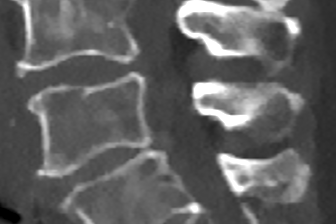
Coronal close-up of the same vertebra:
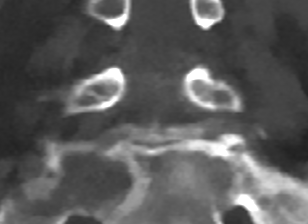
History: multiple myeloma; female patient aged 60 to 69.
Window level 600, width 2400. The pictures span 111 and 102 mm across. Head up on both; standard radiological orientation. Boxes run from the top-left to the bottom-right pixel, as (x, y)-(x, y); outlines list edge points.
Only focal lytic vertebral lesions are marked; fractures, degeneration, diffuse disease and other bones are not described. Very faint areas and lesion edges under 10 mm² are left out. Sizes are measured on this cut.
Sagittal and coronal CT close-ups of one vertebra, monoenergetic 40 keV image; non-contrast, dual-layer spectral CT.
Region: lumbar spine.
The pictures are centered on L5. Also in view: L4.
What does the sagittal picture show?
Osteolytic lesion, 0.8 x 0.5 cm, at (140, 159)-(154, 179).
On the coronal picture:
1.0 x 0.6 cm osteolytic lesion, at (137, 154)-(167, 172).
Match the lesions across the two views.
Sagittal (140, 159)-(154, 179) matches coronal (137, 154)-(167, 172); AP 5 mm, transverse 10 mm, craniocaudal 7 mm.